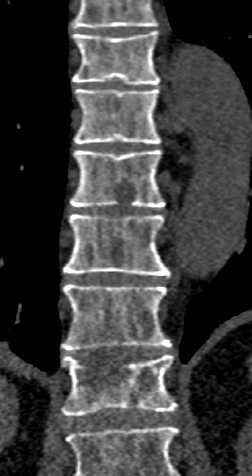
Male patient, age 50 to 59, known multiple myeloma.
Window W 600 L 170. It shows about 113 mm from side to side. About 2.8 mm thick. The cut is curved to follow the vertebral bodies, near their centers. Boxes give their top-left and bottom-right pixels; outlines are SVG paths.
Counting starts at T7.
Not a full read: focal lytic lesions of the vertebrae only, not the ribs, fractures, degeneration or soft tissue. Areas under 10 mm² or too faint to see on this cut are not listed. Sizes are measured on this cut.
Spine CT, coronal reformat, conventional image; unenhanced low-dose dual-energy scan.
Vertebrae in view: T7 to L2.
Levels:
T7: x1=72 y1=0 x2=157 y2=27; T8: x1=74 y1=32 x2=159 y2=83; T9: x1=76 y1=90 x2=159 y2=143; T10: x1=72 y1=150 x2=163 y2=207; T11: x1=63 y1=215 x2=169 y2=274; T12: x1=61 y1=285 x2=171 y2=349; L1: x1=61 y1=356 x2=177 y2=415; L2: x1=67 y1=427 x2=180 y2=475
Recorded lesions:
[{"label": "lytic lesion", "size": "8 x 5 mm", "location": "x1=86 y1=5 x2=97 y2=21"},
{"label": "lytic lesion", "size": "5 x 2 mm", "location": "x1=82 y1=67 x2=87 y2=78"},
{"label": "lytic lesion", "size": "7 x 3 mm", "location": "x1=129 y1=122 x2=136 y2=136"},
{"label": "lytic lesion", "size": "12 x 11 mm", "location": "x1=113 y1=179 x2=136 y2=204", "density": "about 40 HU inside"},
{"label": "lytic lesion", "size": "17 x 9 mm", "location": "in 2 parts (size of the first), outline M111 230H113V236L122 240V257L120 259L119 267L113 266L111 259L103 258L102 256L103 253L107 254L109 251L108 248L111 245Z and x1=84 y1=243 x2=93 y2=263", "density": "about 40 HU inside"},
{"label": "lytic lesion", "size": "10 x 3 mm", "location": "in 2 parts (size of the first), x1=143 y1=224 x2=150 y2=246 and x1=127 y1=220 x2=134 y2=229"},
{"label": "lytic lesion", "size": "16 x 3 mm", "location": "x1=104 y1=295 x2=111 y2=329"},
{"label": "lytic lesion", "size": "15 x 7 mm", "location": "in 2 parts (size of the first), x1=139 y1=308 x2=153 y2=340 and x1=129 y1=320 x2=136 y2=338", "density": "about 50 HU inside"},
{"label": "lytic lesion", "size": "24 x 11 mm", "location": "in 2 parts (size of the first), x1=78 y1=367 x2=130 y2=392 and x1=135 y1=368 x2=153 y2=394", "density": "about 50 HU inside"},
{"label": "lytic lesion", "size": "11 x 8 mm", "location": "x1=82 y1=446 x2=99 y2=469", "density": "about 50 HU inside"},
{"label": "lytic lesion", "size": "partly shown", "location": "x1=144 y1=432 x2=167 y2=475", "density": "about 60 HU inside"}]